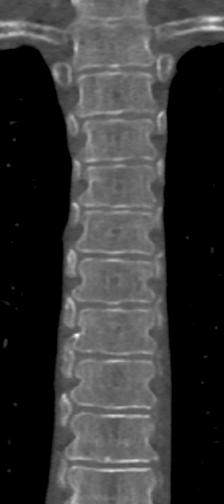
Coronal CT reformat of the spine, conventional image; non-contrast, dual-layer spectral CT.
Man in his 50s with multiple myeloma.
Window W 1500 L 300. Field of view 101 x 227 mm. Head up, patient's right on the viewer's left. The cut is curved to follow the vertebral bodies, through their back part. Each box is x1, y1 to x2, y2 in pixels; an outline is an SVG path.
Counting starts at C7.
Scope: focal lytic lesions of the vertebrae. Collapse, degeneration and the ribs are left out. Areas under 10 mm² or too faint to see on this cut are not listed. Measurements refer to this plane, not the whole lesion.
The image shows C7 to T10.
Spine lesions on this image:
Osteolytic lesion, 5 mm, at x1=122 y1=24 x2=133 y2=31. 10 mm osteolytic lesion, at x1=108 y1=475 x2=117 y2=495.
Summary: two osteolytic lesions. The largest measures 10 mm.